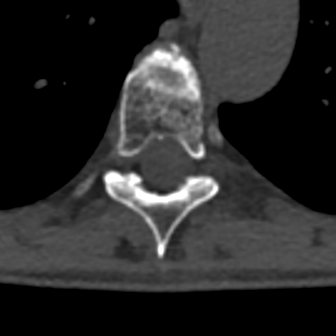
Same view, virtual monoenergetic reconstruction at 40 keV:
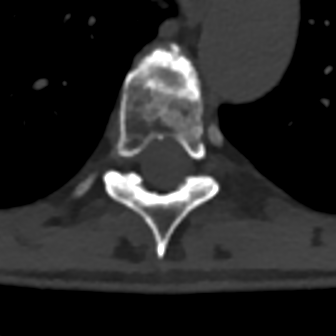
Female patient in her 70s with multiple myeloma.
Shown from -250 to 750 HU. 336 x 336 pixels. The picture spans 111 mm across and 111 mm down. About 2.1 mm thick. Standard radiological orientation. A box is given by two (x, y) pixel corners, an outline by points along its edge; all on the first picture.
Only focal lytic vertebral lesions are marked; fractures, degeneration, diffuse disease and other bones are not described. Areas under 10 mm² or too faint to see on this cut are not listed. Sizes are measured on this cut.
First image: transverse CT image centered on the spine, conventional reconstruction; non-contrast, dual-layer spectral CT.
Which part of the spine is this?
Thoracic spine.
The vertebra's cross-section is at (106, 66)-(217, 255).
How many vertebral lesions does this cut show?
One lytic lesion.
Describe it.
- Lytic lesion, 15 mm, outline (131, 117) (148, 123) (158, 121) (168, 130) (153, 130) (141, 135) (138, 137) (139, 143) (130, 148) (128, 143) (135, 138) (128, 131) (128, 120); about -30 HU inside.